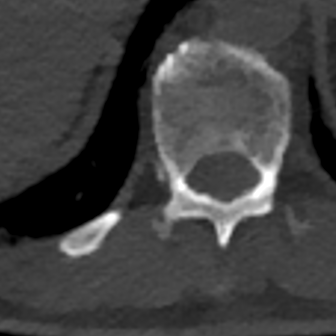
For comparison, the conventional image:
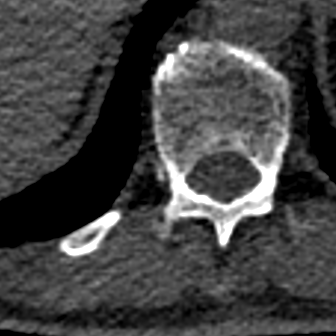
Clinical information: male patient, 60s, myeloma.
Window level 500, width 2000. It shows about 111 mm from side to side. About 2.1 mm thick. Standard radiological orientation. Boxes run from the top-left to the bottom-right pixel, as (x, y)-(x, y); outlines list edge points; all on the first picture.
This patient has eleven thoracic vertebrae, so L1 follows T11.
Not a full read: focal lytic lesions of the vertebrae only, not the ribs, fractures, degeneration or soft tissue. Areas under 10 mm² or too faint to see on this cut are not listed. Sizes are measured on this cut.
First image: axial CT of the spine, zoomed in, virtual monoenergetic reconstruction at 40 keV; non-contrast, dual-layer spectral CT.
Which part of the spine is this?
The slice lies in the thoracic spine.
The vertebra's cross-section is at (152, 42)-(290, 245).
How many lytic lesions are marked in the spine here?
One focal osteolytic lesion.
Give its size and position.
- 7 x 4 mm focal osteolytic lesion, at (229, 70)-(246, 85).